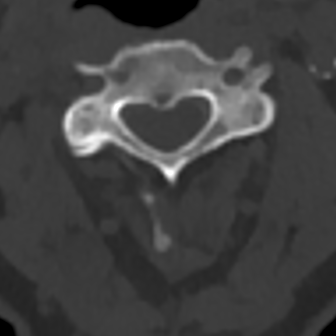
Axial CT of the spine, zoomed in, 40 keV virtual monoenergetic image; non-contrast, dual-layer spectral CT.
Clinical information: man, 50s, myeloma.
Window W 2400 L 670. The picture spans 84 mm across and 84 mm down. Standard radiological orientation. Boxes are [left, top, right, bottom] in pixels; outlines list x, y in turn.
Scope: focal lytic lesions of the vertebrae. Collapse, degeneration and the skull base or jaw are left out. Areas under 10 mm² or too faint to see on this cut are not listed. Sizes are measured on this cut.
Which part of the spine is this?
Region: cervical spine.
Vertebra: [62, 40, 276, 180].
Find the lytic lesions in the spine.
No lytic lesion is recorded on this cut.